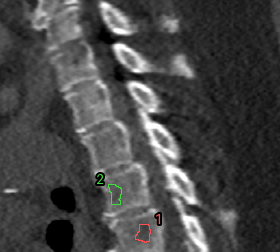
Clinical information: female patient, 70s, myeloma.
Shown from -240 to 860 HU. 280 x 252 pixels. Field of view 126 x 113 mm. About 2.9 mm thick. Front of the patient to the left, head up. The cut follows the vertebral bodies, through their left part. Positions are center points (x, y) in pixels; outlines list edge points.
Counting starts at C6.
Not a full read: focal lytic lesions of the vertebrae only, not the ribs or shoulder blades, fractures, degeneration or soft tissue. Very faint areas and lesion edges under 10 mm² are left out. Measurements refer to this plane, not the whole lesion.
Sagittal reconstruction of a spine CT, conventional image; non-contrast, dual-layer spectral CT.
Levels shown: C6 to T5.
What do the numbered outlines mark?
1. 0.8 x 0.6 cm lytic lesion, at center (142, 233).
2. 1.0 x 0.5 cm lytic lesion, at center (114, 194).